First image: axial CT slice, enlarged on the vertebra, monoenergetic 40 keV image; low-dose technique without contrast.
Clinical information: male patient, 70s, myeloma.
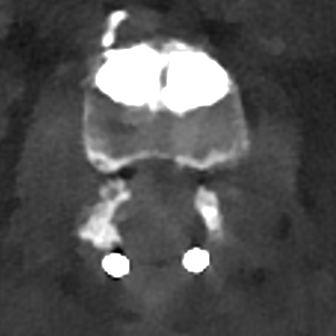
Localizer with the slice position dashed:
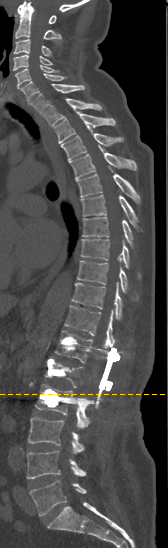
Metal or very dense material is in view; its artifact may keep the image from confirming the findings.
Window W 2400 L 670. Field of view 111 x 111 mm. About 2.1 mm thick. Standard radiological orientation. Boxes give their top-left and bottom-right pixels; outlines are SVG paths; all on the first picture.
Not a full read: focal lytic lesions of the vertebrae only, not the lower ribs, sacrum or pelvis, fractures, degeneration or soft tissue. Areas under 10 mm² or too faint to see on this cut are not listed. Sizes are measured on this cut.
This is L2.
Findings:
No lytic lesion is recorded on this cut.